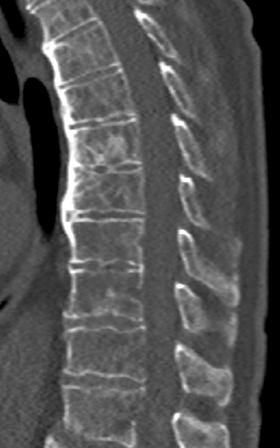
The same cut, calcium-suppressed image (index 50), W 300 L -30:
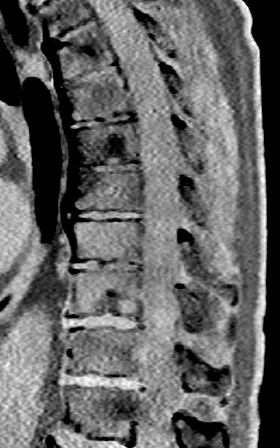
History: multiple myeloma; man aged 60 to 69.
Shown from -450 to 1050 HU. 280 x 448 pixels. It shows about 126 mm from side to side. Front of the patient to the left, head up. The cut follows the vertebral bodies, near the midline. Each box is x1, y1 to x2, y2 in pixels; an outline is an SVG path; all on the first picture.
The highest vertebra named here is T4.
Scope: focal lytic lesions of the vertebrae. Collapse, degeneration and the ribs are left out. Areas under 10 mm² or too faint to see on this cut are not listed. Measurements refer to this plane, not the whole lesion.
Top picture: sagittal CT reformat of the spine, conventional reconstruction; low-dose technique without contrast.
The image shows T4 to T12.
Spine lesions on this image:
Focal lytic lesion, 4 x 3 mm, at x1=49 y1=26 x2=56 y2=34. Focal lytic lesion, 6 x 3 mm, at x1=62 y1=8 x2=70 y2=20. 7 x 5 mm focal lytic lesion, at x1=76 y1=6 x2=89 y2=18. 13 x 7 mm focal lytic lesion, in 2 parts (size of the first), x1=75 y1=89 x2=90 y2=116 and x1=95 y1=104 x2=106 y2=115. Focal lytic lesion, 5 x 3 mm, at x1=114 y1=77 x2=122 y2=84. Focal lytic lesion, 10 x 6 mm, at x1=86 y1=130 x2=106 y2=145. 11 x 3 mm focal lytic lesion, at x1=123 y1=129 x2=131 y2=152. 8 x 4 mm focal lytic lesion, in 3 parts (size of the first), x1=127 y1=177 x2=135 y2=194, x1=112 y1=197 x2=122 y2=206 and x1=101 y1=177 x2=113 y2=186. Focal lytic lesion, 26 x 16 mm, outline M112 222H119L122 226L125 223L129 225L128 229L119 233L113 240L115 246L124 247V256L117 257L113 252H87L86 247L78 241L75 232L78 223H96L104 226Z. 23 x 16 mm focal lytic lesion, outline M108 271L113 276L115 275L116 278H120L116 286L113 287L110 285L107 287L102 297L98 294L90 296L88 301L90 306L89 312L81 309L78 300V276L84 273L96 276Z. Focal lytic lesion, 8 x 6 mm, at x1=114 y1=420 x2=131 y2=434.
In all, eleven focal lytic lesions on this image. The largest measures 26 x 16 mm.